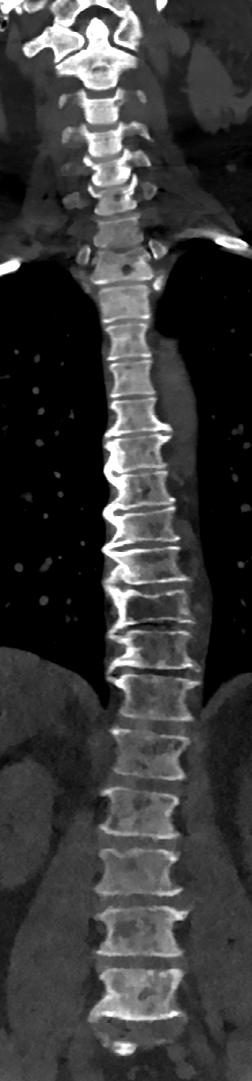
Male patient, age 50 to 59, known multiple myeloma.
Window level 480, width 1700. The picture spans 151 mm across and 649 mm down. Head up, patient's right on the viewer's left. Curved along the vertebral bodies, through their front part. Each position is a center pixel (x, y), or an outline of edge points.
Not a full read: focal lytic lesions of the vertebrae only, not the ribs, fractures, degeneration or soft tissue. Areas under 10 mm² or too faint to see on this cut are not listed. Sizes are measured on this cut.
Spine CT, coronal reformat, monoenergetic 40 keV image; unenhanced low-dose dual-energy scan.
Levels shown: C1 to L5.
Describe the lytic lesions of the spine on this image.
| Label | Size on this cut | Position |
|---|---|---|
| osteolytic lesion | 9 by 5 mm | center (110, 173) |
| osteolytic lesion | 5 by 4 mm | center (116, 197) |
| osteolytic lesion | 7 by 6 mm | center (126, 269) |
| osteolytic lesion | 5 by 4 mm | center (127, 347) |
| osteolytic lesion | 7 by 4 mm | center (131, 422) |
| osteolytic lesion | 5 by 3 mm | center (143, 447) |
| osteolytic lesion | 12 by 6 mm | center (144, 489) |
| osteolytic lesion | 4 by 3 mm | center (152, 477) |
| osteolytic lesion | 8 by 6 mm | center (155, 532) |
| osteolytic lesion | 16 by 6 mm | center (154, 557) |
| osteolytic lesion | 11 by 5 mm | center (163, 574) |
| osteolytic lesion | 34 by 14 mm | outline (175, 595) (180, 596) (176, 598) (181, 602) (177, 604) (178, 609) (175, 616) (134, 619) (127, 614) (128, 602) (134, 598) (154, 599) (157, 602) (161, 596) |
| osteolytic lesion | 14 by 5 mm | center (170, 646) |
| osteolytic lesion | 18 by 13 mm | center (144, 694) |
| osteolytic lesion | 6 by 3 mm | center (142, 765) |
| osteolytic lesion | 27 by 9 mm | center (160, 747) |
| osteolytic lesion | 10 by 5 mm | center (114, 821) |
| osteolytic lesion | 12 by 10 mm | center (141, 802) |
| osteolytic lesion | 7 by 6 mm | center (131, 864) |
| osteolytic lesion | 19 by 12 mm | center (124, 931) |
| osteolytic lesion | 6 by 4 mm | center (153, 928) |
| osteolytic lesion | 11 by 6 mm | center (146, 993) |